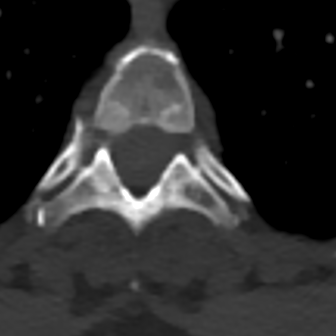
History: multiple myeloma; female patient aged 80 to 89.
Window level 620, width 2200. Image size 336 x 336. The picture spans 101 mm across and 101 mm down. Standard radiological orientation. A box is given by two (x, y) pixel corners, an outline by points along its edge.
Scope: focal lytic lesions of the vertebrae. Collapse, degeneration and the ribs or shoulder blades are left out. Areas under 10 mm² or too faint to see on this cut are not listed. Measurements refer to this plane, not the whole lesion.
Axial CT slice, enlarged on the vertebra, monoenergetic 40 keV image; non-contrast, dual-layer spectral CT.
The slice lies in the thoracic spine.
Findings:
No lytic lesion was outlined on this cut.